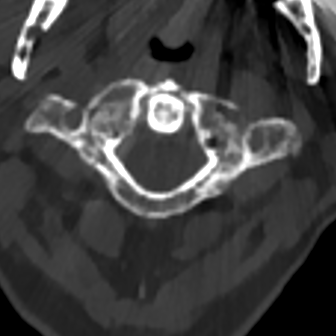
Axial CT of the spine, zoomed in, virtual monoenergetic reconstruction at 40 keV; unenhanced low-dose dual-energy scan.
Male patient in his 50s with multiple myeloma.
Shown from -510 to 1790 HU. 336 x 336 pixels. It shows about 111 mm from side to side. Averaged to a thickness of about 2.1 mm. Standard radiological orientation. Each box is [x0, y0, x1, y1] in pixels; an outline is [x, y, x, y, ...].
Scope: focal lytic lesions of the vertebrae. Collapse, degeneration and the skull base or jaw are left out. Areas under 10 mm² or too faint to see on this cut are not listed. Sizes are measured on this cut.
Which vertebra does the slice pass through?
The slice cuts parts of C1 and C2.
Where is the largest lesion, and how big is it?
No focal lytic lesion is marked on this image.